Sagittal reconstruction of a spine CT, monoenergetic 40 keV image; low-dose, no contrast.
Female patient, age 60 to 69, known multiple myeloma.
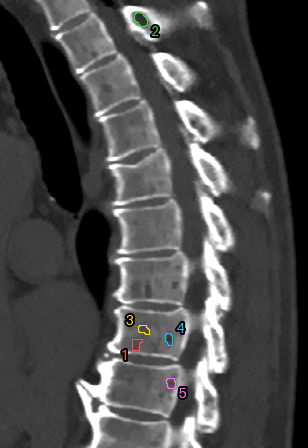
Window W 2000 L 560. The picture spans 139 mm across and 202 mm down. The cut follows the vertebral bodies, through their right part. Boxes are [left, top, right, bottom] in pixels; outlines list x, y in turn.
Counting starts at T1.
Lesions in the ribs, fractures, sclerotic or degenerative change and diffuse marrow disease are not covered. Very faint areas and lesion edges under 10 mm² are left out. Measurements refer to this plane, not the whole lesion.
Vertebrae in view: T1 to T10.
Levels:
T1: [36, 0, 88, 30]
T2: [55, 2, 207, 73]
T3: [80, 53, 190, 115]
T4: [100, 100, 259, 160]
T5: [108, 143, 269, 204]
T6: [112, 195, 234, 252]
T7: [114, 239, 230, 309]
T8: [107, 297, 225, 372]
T9: [80, 358, 217, 432]
T10: [77, 384, 200, 447]
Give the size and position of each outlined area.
1. Focal osteolytic lesion, 6 x 4 mm, at [133, 340, 141, 349].
2. 7 x 4 mm focal osteolytic lesion, at [135, 13, 146, 25].
3. Focal osteolytic lesion, 5 x 3 mm, at [139, 326, 148, 333].
4. 5 x 2 mm focal osteolytic lesion, at [166, 334, 171, 344].
5. Focal osteolytic lesion, 4 x 3 mm, at [167, 379, 174, 387].